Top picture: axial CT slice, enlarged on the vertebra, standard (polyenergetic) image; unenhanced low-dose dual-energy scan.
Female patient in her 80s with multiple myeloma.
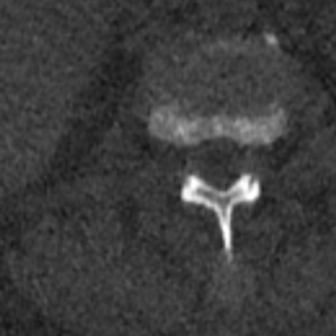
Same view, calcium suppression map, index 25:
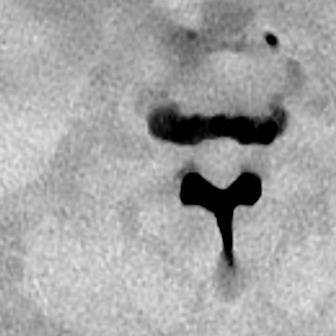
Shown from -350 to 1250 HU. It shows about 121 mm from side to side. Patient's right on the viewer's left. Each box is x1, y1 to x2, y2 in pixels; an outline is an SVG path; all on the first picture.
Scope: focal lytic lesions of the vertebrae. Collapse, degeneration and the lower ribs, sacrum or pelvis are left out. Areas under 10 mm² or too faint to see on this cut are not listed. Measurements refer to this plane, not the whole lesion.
Lumbar spine.
Vertebra: x1=148 y1=111 x2=281 y2=259.
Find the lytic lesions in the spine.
No focal lytic lesion is marked on this image.